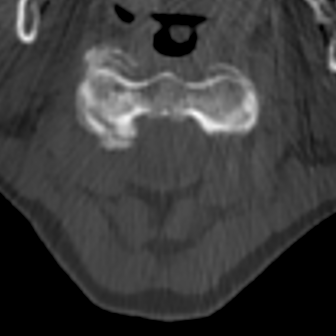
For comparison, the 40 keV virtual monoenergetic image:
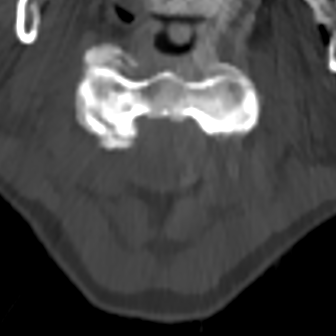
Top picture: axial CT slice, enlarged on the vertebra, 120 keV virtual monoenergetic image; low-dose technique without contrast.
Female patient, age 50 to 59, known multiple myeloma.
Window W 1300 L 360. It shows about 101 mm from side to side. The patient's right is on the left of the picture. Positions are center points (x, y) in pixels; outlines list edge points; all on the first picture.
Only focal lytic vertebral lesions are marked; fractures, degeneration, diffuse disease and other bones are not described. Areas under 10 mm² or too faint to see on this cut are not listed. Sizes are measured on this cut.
The slice cuts parts of C1 and C2.
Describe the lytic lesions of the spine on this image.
No lytic lesion is recorded on this cut.